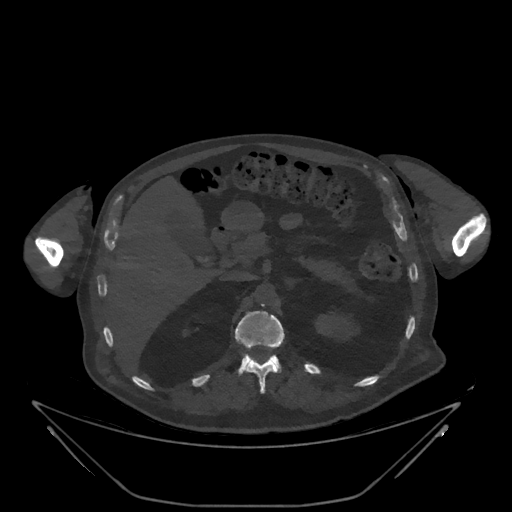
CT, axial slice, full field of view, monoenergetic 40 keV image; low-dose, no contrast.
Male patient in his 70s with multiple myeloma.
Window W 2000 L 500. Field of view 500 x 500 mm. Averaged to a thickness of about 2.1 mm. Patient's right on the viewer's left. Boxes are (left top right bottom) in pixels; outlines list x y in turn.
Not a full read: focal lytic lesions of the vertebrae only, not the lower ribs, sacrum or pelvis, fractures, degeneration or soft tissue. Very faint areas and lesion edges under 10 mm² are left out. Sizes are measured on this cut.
The slice lies in the thoracic and lumbar spine.
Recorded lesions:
No lytic lesion was outlined on this cut.